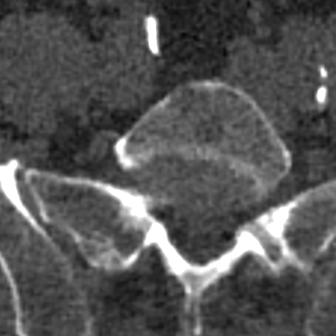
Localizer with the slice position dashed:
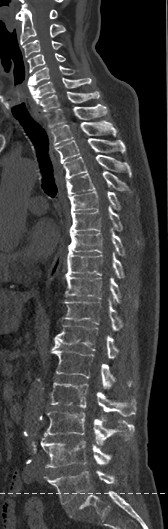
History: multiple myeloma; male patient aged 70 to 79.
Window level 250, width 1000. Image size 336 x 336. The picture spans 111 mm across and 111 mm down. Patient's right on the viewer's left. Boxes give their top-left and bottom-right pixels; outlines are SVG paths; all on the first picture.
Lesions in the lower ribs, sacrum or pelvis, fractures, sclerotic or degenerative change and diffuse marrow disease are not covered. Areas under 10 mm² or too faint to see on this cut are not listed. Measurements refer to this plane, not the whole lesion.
Top picture: spine CT, axial close-up, standard (polyenergetic) image; low-dose technique without contrast.
The slice passes through L5.
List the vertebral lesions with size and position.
- Lytic lesion, 10 mm, seen as 2 separate areas, of which the first was measured, x1=197 y1=116 x2=222 y2=141 and x1=176 y1=89 x2=205 y2=112.